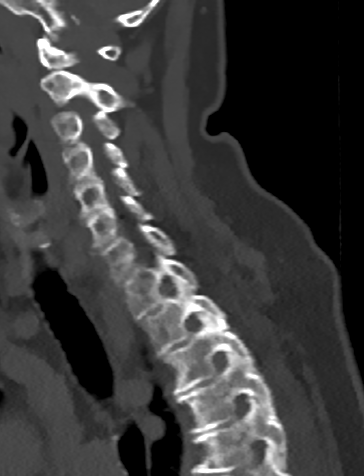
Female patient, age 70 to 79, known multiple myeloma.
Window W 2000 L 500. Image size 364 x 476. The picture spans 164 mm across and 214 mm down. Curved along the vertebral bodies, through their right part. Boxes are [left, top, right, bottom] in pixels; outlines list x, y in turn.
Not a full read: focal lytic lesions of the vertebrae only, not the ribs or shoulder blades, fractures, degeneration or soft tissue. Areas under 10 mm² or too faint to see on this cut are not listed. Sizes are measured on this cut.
Sagittal CT reformat of the spine, virtual monoenergetic reconstruction at 40 keV; low-dose technique without contrast.
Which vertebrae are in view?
The image shows C1 to T6.
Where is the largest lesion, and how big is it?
8 x 5 mm focal lytic lesion, at [84, 188, 94, 204].
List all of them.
8 x 5 mm focal lytic lesion, at [84, 188, 94, 204].
4 x 3 mm focal lytic lesion, at [95, 223, 102, 230].
6 x 4 mm focal lytic lesion, at [159, 326, 167, 337].